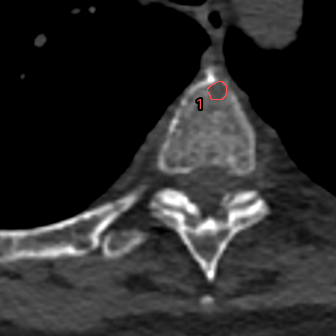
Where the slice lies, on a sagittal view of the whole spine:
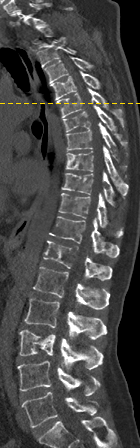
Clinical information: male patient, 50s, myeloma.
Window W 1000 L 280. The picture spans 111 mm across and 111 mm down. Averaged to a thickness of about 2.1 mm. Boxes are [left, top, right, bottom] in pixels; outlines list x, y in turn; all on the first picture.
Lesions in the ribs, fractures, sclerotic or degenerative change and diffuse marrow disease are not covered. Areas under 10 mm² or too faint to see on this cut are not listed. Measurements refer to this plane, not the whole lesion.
First image: axial CT slice, enlarged on the vertebra, conventional image; low-dose, no contrast.
Levels in the slice: T5 and T6.
Vertebra: [152, 73, 266, 278].
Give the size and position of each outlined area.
1. Lytic lesion, 6 x 5 mm, at [208, 82, 225, 98].